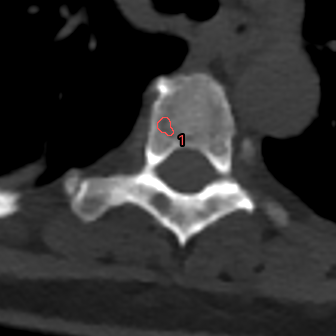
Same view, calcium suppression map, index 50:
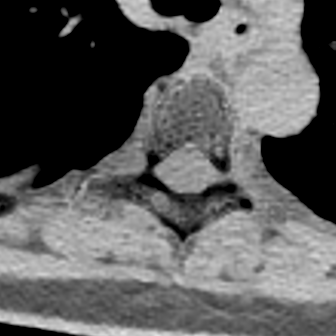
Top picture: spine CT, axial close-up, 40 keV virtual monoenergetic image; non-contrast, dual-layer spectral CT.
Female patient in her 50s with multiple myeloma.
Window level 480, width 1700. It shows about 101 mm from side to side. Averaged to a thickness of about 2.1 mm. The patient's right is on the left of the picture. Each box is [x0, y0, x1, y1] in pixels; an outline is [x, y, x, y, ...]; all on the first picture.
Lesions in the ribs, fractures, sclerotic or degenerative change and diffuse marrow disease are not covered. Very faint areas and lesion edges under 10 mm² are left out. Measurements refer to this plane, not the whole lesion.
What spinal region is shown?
Region: thoracic spine.
The slice passes through T5.
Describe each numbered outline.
1. 5 mm lytic lesion, at [158, 118, 172, 134].